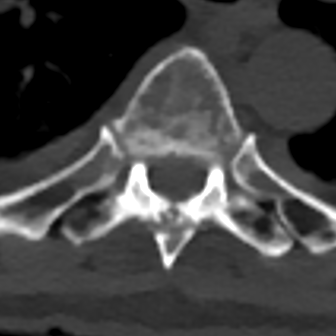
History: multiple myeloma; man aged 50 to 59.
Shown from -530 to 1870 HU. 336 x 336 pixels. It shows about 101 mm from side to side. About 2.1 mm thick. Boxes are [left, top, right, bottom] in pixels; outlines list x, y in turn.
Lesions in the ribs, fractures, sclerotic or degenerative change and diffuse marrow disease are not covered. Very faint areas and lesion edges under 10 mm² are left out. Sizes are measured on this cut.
Axial CT of the spine, zoomed in, monoenergetic 40 keV image; unenhanced low-dose dual-energy scan.
Thoracic spine.
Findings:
Focal lytic lesion, 24 by 8 mm, seen as 4 separate areas, of which the first was measured, outline [180, 60, 193, 63, 209, 82, 210, 89, 216, 93, 219, 112, 216, 116, 215, 131, 211, 130, 211, 112, 198, 107, 201, 95, 194, 88, 179, 88], outline [168, 69, 172, 72, 165, 96, 159, 111, 153, 113, 159, 124, 149, 125, 143, 119, 153, 113, 154, 109, 151, 106, 143, 106, 141, 96, 148, 94, 155, 78], [163, 98, 191, 116] and [170, 123, 187, 138].